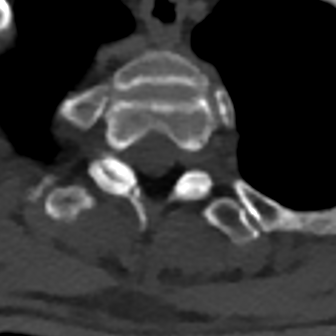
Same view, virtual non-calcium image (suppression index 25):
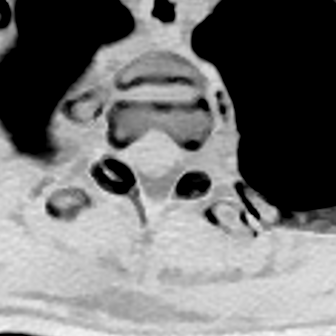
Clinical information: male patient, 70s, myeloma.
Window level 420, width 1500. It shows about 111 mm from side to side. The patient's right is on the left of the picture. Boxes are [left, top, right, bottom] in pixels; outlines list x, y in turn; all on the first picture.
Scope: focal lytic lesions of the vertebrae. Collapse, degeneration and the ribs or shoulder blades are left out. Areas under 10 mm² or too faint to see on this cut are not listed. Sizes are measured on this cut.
Top picture: axial CT of the spine, zoomed in, 40 keV virtual monoenergetic image; non-contrast, dual-layer spectral CT.
Region: thoracic spine.
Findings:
No focal lytic lesion is marked on this image.